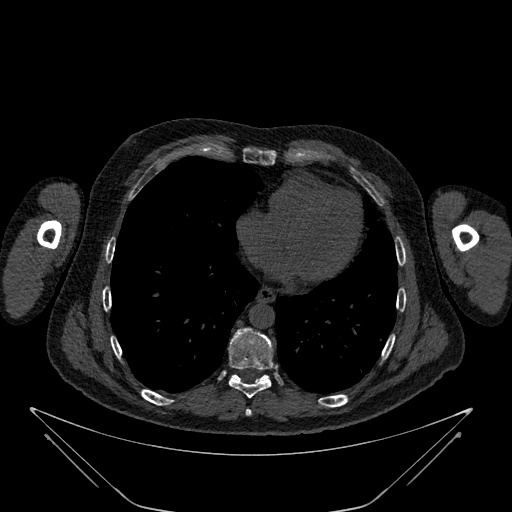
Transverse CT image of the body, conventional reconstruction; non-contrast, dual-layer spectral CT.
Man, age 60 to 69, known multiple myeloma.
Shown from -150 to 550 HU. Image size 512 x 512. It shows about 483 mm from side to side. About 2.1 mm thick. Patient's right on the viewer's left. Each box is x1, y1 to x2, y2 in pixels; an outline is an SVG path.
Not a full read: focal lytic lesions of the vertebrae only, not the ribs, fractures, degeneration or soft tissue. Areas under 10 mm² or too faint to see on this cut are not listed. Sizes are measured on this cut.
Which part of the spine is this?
Region: thoracic spine.
Vertebra: x1=228 y1=328 x2=272 y2=397.
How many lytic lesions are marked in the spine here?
No focal lytic lesion is marked on this image.